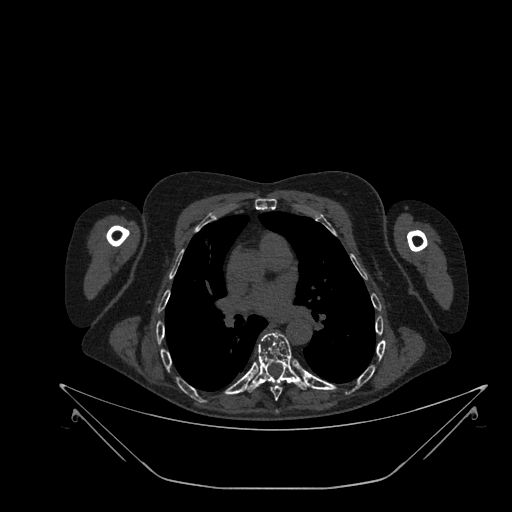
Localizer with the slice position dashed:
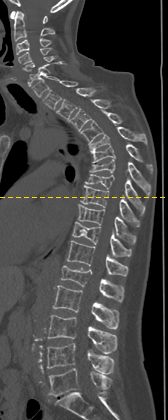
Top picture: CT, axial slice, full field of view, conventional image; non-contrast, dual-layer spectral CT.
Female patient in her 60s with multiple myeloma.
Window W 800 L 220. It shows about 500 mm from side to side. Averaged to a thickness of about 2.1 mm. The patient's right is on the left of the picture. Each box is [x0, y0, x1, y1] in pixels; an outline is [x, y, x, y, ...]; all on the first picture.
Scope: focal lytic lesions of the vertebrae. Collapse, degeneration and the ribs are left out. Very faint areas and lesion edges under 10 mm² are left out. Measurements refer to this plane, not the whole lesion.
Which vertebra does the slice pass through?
Levels in the slice: T8 and T9.
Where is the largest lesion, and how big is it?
- 22 mm lytic lesion, in 5 parts (size of the first), [260, 336, 274, 358], [280, 343, 287, 354], [276, 340, 280, 348], [277, 355, 282, 359] and [279, 337, 284, 340].